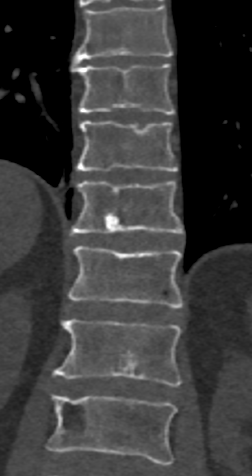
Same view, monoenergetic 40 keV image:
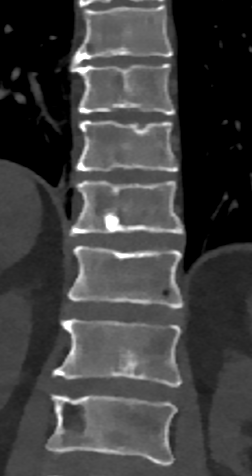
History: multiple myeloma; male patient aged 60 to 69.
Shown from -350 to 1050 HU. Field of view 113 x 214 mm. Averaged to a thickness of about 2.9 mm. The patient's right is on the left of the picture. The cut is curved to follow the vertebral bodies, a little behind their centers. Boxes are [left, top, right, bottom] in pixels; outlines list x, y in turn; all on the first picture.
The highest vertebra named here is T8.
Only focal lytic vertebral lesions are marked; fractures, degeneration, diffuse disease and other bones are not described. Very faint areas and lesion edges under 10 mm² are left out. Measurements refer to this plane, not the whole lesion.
First image: spine CT, coronal reformat, conventional image; non-contrast, dual-layer spectral CT.
The image shows T8 to L2.
Spine lesions on this image:
Focal osteolytic lesion, 14 x 10 mm, at [63, 404, 85, 431].
Total: one focal osteolytic lesion.